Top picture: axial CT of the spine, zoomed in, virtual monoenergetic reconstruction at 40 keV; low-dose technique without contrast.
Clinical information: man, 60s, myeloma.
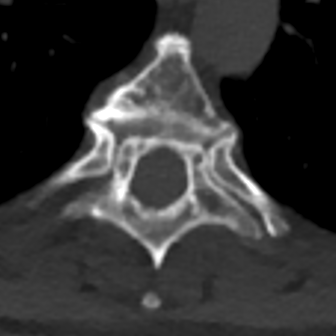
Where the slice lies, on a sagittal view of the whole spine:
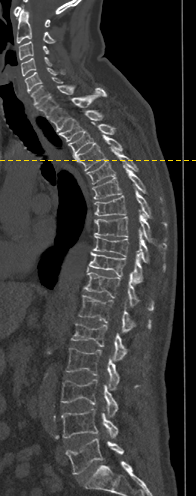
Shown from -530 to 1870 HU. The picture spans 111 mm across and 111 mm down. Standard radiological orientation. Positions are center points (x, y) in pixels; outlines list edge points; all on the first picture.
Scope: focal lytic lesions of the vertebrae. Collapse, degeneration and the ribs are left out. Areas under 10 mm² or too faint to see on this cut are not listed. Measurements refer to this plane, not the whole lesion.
The slice cuts parts of T4 and T5.
Recorded lesions:
[{"label": "osteolytic lesion", "size": "11 x 7 mm", "location": "seen as 2 separate areas, of which the first was measured, center (172, 73) and center (198, 105)"}]